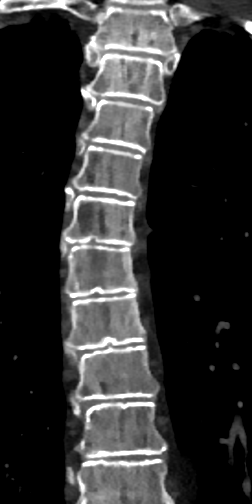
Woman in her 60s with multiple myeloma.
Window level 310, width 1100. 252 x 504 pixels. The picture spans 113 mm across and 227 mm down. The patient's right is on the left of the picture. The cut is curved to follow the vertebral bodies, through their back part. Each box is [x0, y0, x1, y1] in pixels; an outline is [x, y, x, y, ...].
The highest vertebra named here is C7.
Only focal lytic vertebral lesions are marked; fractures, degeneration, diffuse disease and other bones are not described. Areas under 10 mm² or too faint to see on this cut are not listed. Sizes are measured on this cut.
Spine CT, coronal reformat, virtual monoenergetic reconstruction at 40 keV; unenhanced low-dose dual-energy scan.
The image shows C7 to T10.
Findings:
Focal osteolytic lesion, 14 x 4 mm, seen as 2 separate areas, of which the first was measured, [133, 63, 144, 92] and [122, 67, 131, 78]. 14 x 5 mm focal osteolytic lesion, at [86, 154, 100, 183]. Focal osteolytic lesion, 11 x 6 mm, seen as 2 separate areas, of which the first was measured, [79, 205, 92, 229] and [99, 211, 105, 233].
Total: three focal osteolytic lesions.